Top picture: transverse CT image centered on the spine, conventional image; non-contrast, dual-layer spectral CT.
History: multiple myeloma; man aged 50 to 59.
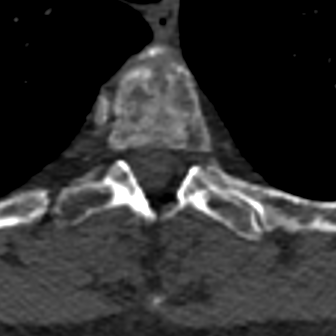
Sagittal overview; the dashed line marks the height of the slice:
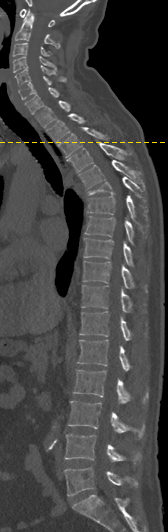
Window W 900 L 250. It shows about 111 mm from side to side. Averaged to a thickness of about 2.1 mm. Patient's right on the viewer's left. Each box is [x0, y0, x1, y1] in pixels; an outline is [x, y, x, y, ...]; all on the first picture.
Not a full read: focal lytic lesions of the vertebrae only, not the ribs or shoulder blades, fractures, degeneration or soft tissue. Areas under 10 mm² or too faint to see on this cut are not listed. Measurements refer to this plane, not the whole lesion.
The slice cuts parts of T3 and T4.
Spine lesions on this image:
- Osteolytic lesion, 0.7 x 0.5 cm, at [130, 87, 150, 103].
- Osteolytic lesion, 0.8 x 0.4 cm, at [152, 70, 168, 91].
- Osteolytic lesion, 1.0 x 0.5 cm, at [175, 81, 191, 109].
- Osteolytic lesion, 0.8 x 0.4 cm, at [187, 125, 200, 147].